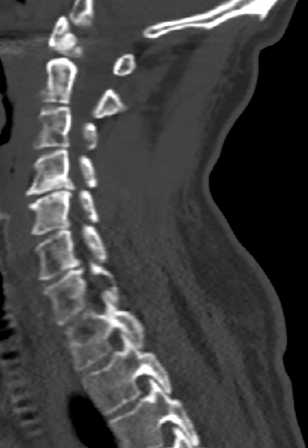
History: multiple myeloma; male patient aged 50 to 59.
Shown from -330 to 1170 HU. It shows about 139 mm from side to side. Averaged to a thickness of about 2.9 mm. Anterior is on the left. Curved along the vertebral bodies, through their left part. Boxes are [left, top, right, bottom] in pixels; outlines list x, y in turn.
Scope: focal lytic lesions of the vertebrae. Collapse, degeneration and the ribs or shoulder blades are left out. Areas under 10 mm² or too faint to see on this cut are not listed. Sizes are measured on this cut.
Sagittal reconstruction of a spine CT, standard (polyenergetic) image; non-contrast, dual-layer spectral CT.
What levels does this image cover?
Vertebrae in view: C1 to T4.
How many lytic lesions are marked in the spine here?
Five lytic lesions.
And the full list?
Lytic lesion, 0.6 x 0.3 cm, at [51, 132, 61, 141].
Lytic lesion, 1.2 x 0.5 cm, at [41, 245, 57, 271].
Lytic lesion, 0.9 x 0.5 cm, at [58, 291, 72, 307].
Lytic lesion, 0.7 x 0.3 cm, at [79, 327, 93, 334].
Lytic lesion, 0.5 x 0.3 cm, at [107, 393, 115, 403].